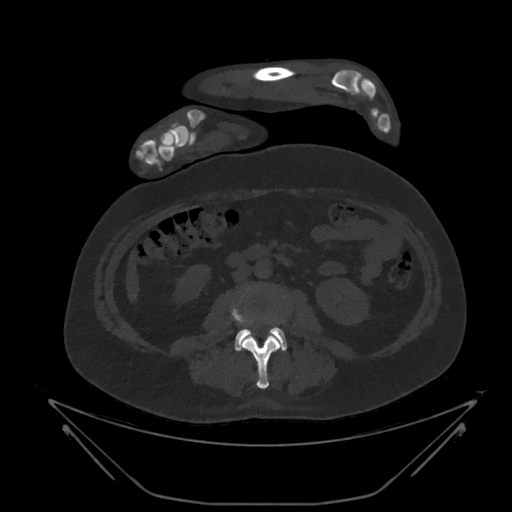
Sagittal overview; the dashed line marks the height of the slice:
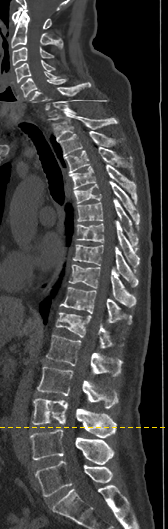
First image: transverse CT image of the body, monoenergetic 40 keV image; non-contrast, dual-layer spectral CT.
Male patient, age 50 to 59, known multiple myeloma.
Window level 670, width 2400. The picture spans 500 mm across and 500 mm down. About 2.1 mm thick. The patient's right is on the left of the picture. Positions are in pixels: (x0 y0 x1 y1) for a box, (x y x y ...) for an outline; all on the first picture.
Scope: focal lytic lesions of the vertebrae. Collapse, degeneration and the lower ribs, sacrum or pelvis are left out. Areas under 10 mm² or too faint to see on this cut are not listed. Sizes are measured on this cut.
The slice cuts parts of L3 and L4.
Findings:
No lytic lesion was outlined on this cut.